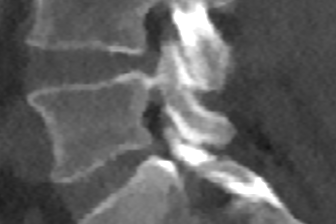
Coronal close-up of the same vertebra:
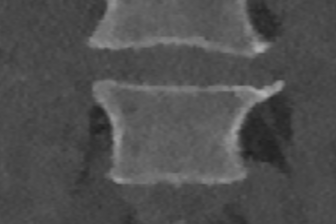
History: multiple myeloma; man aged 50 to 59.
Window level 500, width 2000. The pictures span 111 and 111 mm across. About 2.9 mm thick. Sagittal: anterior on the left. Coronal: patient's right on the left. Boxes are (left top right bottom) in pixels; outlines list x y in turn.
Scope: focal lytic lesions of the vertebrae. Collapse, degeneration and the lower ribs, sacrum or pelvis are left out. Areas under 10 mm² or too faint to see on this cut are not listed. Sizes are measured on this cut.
Spine CT, one level in sagittal and coronal reformats, virtual monoenergetic reconstruction at 40 keV; non-contrast, dual-layer spectral CT.
Lumbar spine.
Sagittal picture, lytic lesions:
No focal lytic lesion is marked on this image.
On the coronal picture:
No lytic lesion is recorded on this cut.